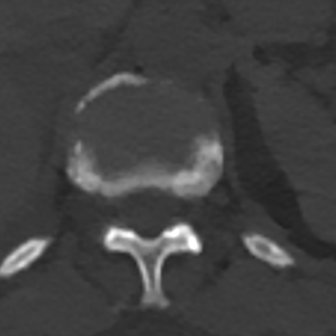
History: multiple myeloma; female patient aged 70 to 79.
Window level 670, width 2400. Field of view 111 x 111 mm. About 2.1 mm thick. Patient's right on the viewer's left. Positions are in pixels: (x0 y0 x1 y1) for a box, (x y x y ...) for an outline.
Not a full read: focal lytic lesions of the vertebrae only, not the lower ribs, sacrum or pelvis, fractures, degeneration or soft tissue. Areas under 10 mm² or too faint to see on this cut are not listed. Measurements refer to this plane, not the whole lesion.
Axial CT of the spine, zoomed in, virtual monoenergetic reconstruction at 40 keV; low-dose technique without contrast.
Region: thoracic and lumbar spine.
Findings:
No lytic lesion was outlined on this cut.